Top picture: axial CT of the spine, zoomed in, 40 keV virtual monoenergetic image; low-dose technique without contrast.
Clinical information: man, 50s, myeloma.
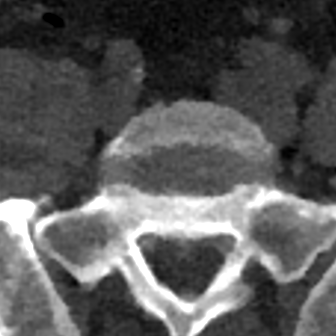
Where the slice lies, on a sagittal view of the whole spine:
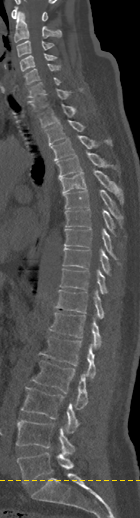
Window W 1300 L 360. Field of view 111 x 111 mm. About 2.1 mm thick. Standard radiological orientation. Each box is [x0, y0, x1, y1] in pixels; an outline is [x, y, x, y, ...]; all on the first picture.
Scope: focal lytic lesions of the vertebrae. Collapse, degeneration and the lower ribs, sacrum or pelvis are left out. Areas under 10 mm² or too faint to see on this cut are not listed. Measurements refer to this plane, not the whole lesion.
This is L5.
The vertebra's cross-section is at [110, 102, 266, 154].
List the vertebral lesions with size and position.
No lytic lesion is recorded on this cut.